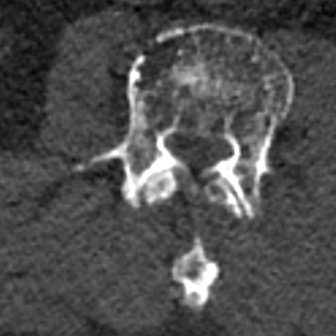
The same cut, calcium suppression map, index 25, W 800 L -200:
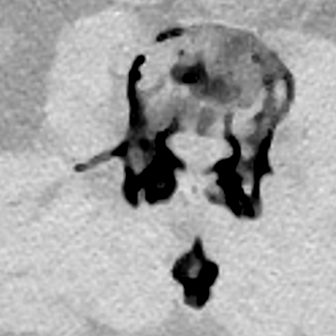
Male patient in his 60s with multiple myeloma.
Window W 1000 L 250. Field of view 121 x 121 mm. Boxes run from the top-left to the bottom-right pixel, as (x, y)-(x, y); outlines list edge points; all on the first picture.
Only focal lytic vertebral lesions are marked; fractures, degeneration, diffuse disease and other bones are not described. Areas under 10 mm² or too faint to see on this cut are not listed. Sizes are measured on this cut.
Top picture: spine CT, axial close-up, conventional image; low-dose, no contrast.
The slice lies in the lumbar spine.
Levels in the slice: L2 and L3.
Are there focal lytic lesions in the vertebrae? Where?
2.7 x 1.3 cm focal lytic lesion, in 6 parts (size of the first), outline (184, 34) (191, 35) (191, 43) (196, 51) (179, 49) (176, 52) (177, 59) (168, 68) (163, 68) (158, 73) (155, 84) (150, 89) (141, 89) (138, 86) (143, 78) (140, 68) (146, 61) (143, 51) (147, 47) (152, 47) (169, 39) (176, 39), outline (261, 88) (267, 92) (261, 101) (261, 108) (248, 119) (242, 132) (237, 136) (235, 135) (230, 127) (235, 111) (226, 109) (217, 111) (214, 105) (227, 107) (233, 104) (239, 105) (241, 109) (245, 110) (254, 102) (257, 92), outline (167, 81) (172, 84) (167, 96) (169, 108) (166, 111) (158, 111) (155, 116) (151, 117) (148, 114) (150, 107) (146, 99) (150, 96) (157, 96), (197, 29)-(223, 60), (242, 53)-(259, 81) and (211, 118)-(223, 133). 0.5 x 0.3 cm focal lytic lesion, at (181, 118)-(194, 128). Focal lytic lesion, 0.5 x 0.3 cm, at (276, 85)-(283, 98).
Summary: three focal lytic lesions. Largest: 2.7 x 1.3 cm.